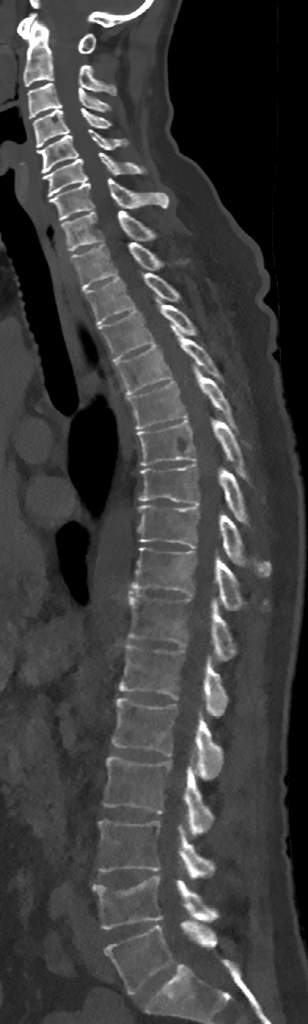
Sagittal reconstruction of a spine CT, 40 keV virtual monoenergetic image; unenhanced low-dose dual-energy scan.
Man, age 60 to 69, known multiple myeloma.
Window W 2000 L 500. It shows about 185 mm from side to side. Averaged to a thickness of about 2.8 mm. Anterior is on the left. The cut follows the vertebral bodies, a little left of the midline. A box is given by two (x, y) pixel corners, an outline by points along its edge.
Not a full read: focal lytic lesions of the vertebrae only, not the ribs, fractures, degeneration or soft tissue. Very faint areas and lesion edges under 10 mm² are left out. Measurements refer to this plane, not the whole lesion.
The image shows C1 to L5.
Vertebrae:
C1: (17, 14)-(95, 53)
C2: (23, 22)-(117, 95)
C3: (28, 83)-(109, 117)
C4: (33, 108)-(110, 147)
C5: (38, 130)-(128, 172)
C6: (43, 154)-(145, 196)
C7: (50, 179)-(168, 219)
T1: (61, 211)-(154, 249)
T2: (71, 243)-(162, 289)
T3: (85, 273)-(178, 323)
T4: (99, 299)-(195, 359)
T5: (115, 327)-(219, 393)
T6: (127, 367)-(235, 427)
T7: (137, 420)-(244, 475)
T8: (140, 464)-(244, 519)
T9: (138, 506)-(269, 574)
T10: (132, 548)-(241, 609)
T11: (129, 595)-(236, 660)
T12: (119, 645)-(227, 716)
L1: (112, 698)-(222, 779)
L2: (104, 756)-(213, 834)
L3: (99, 820)-(213, 877)
L4: (93, 876)-(216, 928)
L5: (105, 922)-(216, 993)
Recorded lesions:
- Osteolytic lesion, 0.5 x 0.3 cm, at (52, 115)-(57, 122).
- Osteolytic lesion, 0.6 x 0.5 cm, at (56, 179)-(65, 186).
- Osteolytic lesion, 0.9 x 0.3 cm, at (129, 371)-(137, 382).
- Osteolytic lesion, 0.9 x 0.5 cm, at (178, 438)-(186, 451).
- Osteolytic lesion, 0.6 x 0.4 cm, at (137, 617)-(144, 625).
- Osteolytic lesion, 0.6 x 0.4 cm, at (127, 707)-(136, 715).
- Osteolytic lesion, 1.4 x 1.0 cm, at (135, 892)-(154, 910).
- Osteolytic lesion, 1.6 x 1.0 cm, at (146, 941)-(167, 964).